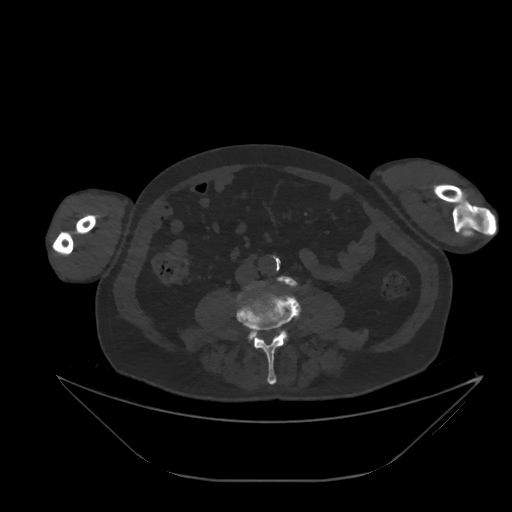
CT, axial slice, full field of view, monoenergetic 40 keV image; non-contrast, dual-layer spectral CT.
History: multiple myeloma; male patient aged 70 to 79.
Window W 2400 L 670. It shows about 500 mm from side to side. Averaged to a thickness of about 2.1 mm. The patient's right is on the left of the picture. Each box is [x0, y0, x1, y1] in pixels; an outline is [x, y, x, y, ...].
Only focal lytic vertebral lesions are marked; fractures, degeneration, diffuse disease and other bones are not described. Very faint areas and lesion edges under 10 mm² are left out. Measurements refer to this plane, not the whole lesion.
Lumbar spine.
Vertebra: [237, 298, 300, 383].
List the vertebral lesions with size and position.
No lytic lesion is recorded on this cut.